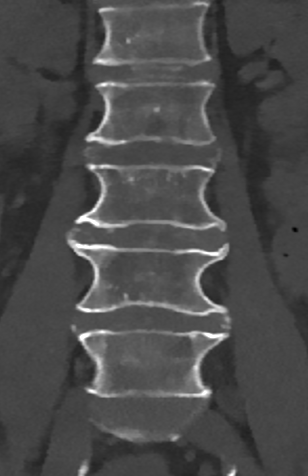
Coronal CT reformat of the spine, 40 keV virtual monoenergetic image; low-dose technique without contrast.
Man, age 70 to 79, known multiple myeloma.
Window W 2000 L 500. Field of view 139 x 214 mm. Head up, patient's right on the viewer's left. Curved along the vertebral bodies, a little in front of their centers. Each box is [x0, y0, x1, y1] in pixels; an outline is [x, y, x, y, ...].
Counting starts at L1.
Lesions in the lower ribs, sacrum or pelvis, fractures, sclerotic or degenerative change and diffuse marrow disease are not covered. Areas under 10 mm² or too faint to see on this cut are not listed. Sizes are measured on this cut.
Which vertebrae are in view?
Vertebrae in view: L1 to L5.
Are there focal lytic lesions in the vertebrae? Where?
No lytic lesion is recorded on this cut.